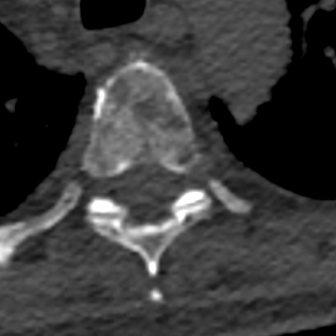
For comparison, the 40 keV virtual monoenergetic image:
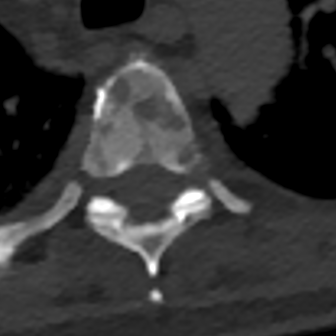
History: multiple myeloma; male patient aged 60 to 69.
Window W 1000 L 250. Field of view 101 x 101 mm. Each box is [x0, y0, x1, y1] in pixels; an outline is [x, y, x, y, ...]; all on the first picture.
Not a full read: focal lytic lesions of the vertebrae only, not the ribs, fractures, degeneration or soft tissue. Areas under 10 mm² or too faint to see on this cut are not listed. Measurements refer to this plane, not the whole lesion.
First image: spine CT, axial close-up, standard (polyenergetic) image; non-contrast, dual-layer spectral CT.
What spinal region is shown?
The slice lies in the thoracic spine.
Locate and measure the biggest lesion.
8 by 7 mm focal lytic lesion, in 3 parts (size of the first), outline [150, 96, 154, 96, 160, 112, 154, 120, 147, 120, 133, 112, 136, 103], outline [120, 77, 129, 85, 129, 95, 124, 104, 114, 97, 111, 90] and outline [167, 102, 184, 123, 180, 130, 166, 126].
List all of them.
8 by 7 mm focal lytic lesion, in 3 parts (size of the first), outline [150, 96, 154, 96, 160, 112, 154, 120, 147, 120, 133, 112, 136, 103], outline [120, 77, 129, 85, 129, 95, 124, 104, 114, 97, 111, 90] and outline [167, 102, 184, 123, 180, 130, 166, 126].
6 by 4 mm focal lytic lesion, at [179, 145, 194, 163].